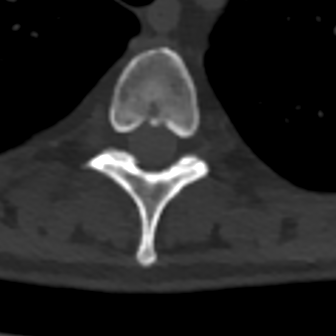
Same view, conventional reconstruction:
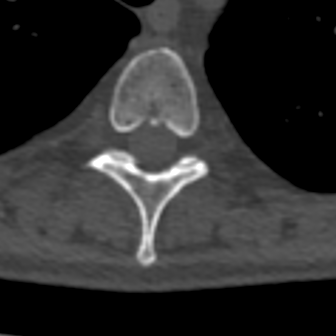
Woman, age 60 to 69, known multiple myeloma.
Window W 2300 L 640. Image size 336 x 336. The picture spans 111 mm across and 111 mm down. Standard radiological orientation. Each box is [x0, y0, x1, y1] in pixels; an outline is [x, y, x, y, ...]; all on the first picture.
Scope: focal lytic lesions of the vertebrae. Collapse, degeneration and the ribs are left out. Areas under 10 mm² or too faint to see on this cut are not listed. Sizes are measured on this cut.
First image: axial CT slice, enlarged on the vertebra, virtual monoenergetic reconstruction at 40 keV; unenhanced low-dose dual-energy scan.
Thoracic spine.
The vertebra's cross-section is at [89, 47, 207, 265].
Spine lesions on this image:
No lytic lesion was outlined on this cut.